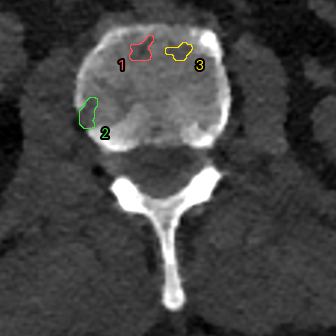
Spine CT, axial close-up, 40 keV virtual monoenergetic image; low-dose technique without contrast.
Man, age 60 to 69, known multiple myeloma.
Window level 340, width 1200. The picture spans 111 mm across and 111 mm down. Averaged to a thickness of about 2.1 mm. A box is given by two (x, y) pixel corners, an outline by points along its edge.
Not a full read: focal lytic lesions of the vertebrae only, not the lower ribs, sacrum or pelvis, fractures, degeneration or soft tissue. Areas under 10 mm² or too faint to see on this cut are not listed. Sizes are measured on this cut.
Lumbar spine.
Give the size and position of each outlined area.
1. 10 x 7 mm osteolytic lesion, at (130, 36)-(152, 59).
2. 10 x 5 mm osteolytic lesion, at (80, 98)-(96, 127).
3. 8 x 5 mm osteolytic lesion, at (166, 43)-(191, 59).